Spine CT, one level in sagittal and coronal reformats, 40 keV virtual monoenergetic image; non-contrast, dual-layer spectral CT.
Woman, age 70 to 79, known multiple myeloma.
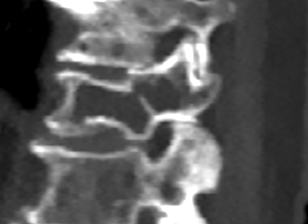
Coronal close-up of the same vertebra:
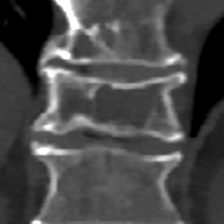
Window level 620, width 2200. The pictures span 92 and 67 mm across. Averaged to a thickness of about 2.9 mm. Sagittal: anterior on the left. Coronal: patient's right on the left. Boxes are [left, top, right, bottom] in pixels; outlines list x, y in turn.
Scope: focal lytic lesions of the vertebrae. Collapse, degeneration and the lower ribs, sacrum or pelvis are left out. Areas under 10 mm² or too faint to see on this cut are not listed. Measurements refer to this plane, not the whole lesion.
Region: thoracic spine.
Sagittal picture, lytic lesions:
- 5 by 4 mm lytic lesion, at [112, 42, 124, 55].
- 36 by 16 mm lytic lesion, outline [161, 78, 174, 87, 184, 86, 188, 94, 176, 108, 160, 111, 139, 97, 137, 99, 146, 112, 146, 124, 140, 133, 114, 115, 87, 115, 79, 123, 71, 119, 76, 91, 83, 84, 128, 94, 136, 84].
- 11 by 5 mm lytic lesion, outline [70, 175, 74, 175, 75, 179, 67, 186, 68, 204, 57, 206, 56, 188].
- 16 by 13 mm lytic lesion, outline [106, 168, 114, 171, 111, 179, 118, 183, 124, 178, 125, 172, 133, 172, 133, 189, 138, 197, 123, 218, 117, 215, 124, 202, 122, 199, 115, 199, 111, 203, 111, 208, 103, 210, 95, 196, 99, 173].
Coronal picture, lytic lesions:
- Partly shown lytic lesion, in 3 parts, outline [89, 0, 105, 0, 110, 5, 115, 0, 131, 0, 131, 5, 137, 12, 137, 21, 133, 22, 124, 14, 108, 21, 105, 24, 111, 32, 111, 40, 108, 41, 96, 22, 90, 26, 83, 23, 89, 9], outline [136, 25, 148, 25, 153, 28, 152, 54, 138, 50] and outline [79, 32, 88, 36, 97, 52, 90, 56, 74, 56, 73, 43].
- 32 by 14 mm lytic lesion, outline [153, 83, 160, 85, 163, 115, 149, 117, 140, 128, 110, 121, 97, 122, 83, 112, 75, 112, 68, 120, 60, 118, 60, 95, 66, 87, 93, 98, 104, 85, 113, 89, 146, 89].
- 5 by 4 mm lytic lesion, at [136, 173, 153, 188].
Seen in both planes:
Sagittal [71, 78, 188, 133] matches coronal [60, 83, 163, 128]; AP 35 mm, transverse 31 mm, craniocaudal 17 mm.